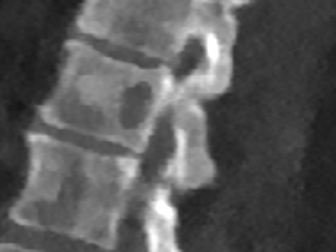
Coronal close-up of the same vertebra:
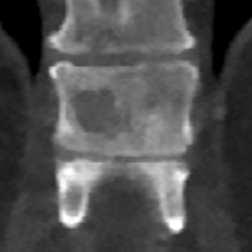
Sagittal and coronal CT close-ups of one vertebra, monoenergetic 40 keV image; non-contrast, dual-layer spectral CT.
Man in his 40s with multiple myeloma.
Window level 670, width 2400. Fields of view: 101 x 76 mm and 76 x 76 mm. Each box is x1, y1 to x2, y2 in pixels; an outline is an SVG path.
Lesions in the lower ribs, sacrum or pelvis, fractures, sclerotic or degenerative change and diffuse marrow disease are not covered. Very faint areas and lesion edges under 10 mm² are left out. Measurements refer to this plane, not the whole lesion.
Thoracic and lumbar spine.
The pictures are centered on T12. Also in view: T11 and L1.
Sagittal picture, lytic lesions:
- 1.5 x 0.7 cm lytic lesion, at x1=121 y1=82 x2=150 y2=128.
- 1.2 x 0.7 cm lytic lesion, at x1=58 y1=161 x2=82 y2=199.
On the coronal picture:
Partly shown lytic lesion, at x1=101 y1=0 x2=117 y2=9.
1.6 x 1.3 cm lytic lesion, at x1=72 y1=89 x2=119 y2=133.
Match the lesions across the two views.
Sagittal x1=121 y1=82 x2=150 y2=128 matches coronal x1=72 y1=89 x2=119 y2=133; AP 9 mm, transverse 14 mm, craniocaudal 14 mm.